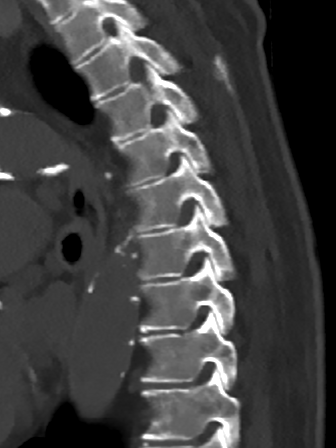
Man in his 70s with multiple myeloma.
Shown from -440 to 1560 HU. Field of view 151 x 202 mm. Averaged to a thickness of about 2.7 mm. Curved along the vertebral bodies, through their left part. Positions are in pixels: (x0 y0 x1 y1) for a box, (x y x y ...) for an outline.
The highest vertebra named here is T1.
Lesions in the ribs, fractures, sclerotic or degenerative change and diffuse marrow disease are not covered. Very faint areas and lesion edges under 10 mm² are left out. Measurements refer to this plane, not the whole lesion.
Sagittal reconstruction of a spine CT, monoenergetic 40 keV image; low-dose, no contrast.
Vertebrae in view: T1 to T11.
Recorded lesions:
Focal lytic lesion, 0.5 x 0.3 cm, at (123 115 130 124).